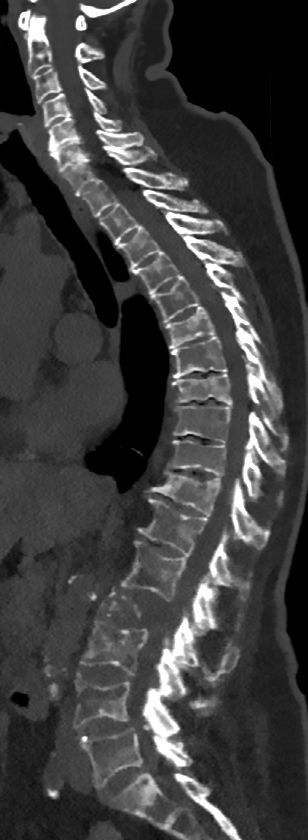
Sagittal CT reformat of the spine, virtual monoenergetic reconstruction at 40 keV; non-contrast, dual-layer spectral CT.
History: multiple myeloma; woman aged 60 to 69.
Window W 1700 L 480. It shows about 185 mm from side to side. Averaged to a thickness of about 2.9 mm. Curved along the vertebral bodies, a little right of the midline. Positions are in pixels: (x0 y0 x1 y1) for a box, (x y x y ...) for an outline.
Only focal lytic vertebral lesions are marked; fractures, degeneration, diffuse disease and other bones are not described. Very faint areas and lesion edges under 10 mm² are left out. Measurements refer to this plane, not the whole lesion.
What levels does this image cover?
Levels shown: C1 to L5.
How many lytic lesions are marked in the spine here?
Nine focal osteolytic lesions.
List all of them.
0.7 x 0.6 cm focal osteolytic lesion, at (32 42 41 53).
0.9 x 0.6 cm focal osteolytic lesion, at (33 57 46 66).
1.3 x 0.5 cm focal osteolytic lesion, at (37 75 45 95).
0.6 x 0.4 cm focal osteolytic lesion, at (60 155 67 163).
1.2 x 0.5 cm focal osteolytic lesion, at (108 219 119 235).
1.3 x 0.8 cm focal osteolytic lesion, at (141 271 160 286).
1.2 x 0.6 cm focal osteolytic lesion, at (159 297 173 315).
1.1 x 0.8 cm focal osteolytic lesion, at (135 568 150 585).
0.8 x 0.5 cm focal osteolytic lesion, at (111 633 123 640).